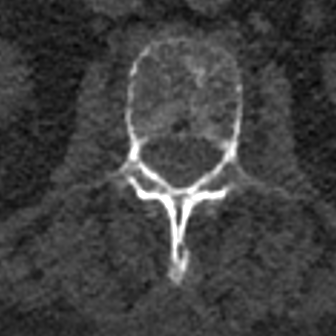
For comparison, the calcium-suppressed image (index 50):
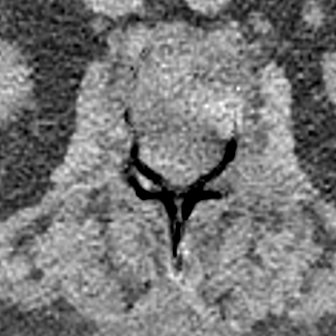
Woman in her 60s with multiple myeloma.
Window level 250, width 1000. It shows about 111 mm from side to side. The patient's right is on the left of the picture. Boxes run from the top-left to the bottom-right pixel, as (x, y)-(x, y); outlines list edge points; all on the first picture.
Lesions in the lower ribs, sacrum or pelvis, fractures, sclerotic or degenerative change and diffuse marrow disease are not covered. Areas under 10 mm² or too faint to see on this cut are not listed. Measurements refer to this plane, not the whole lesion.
First image: axial CT slice, enlarged on the vertebra, conventional image; unenhanced low-dose dual-energy scan.
Lumbar spine.
Recorded lesions:
1.2 x 0.8 cm focal lytic lesion, outline (226, 102) (236, 104) (229, 135) (224, 135) (222, 128) (211, 120) (211, 114) (220, 116) (225, 111).
Summary: one focal lytic lesion.